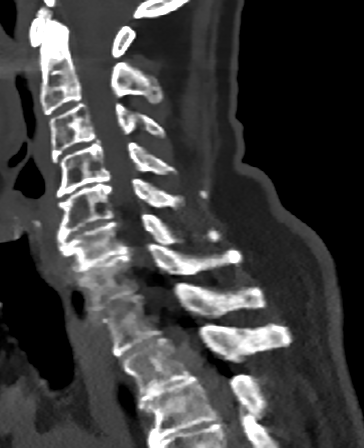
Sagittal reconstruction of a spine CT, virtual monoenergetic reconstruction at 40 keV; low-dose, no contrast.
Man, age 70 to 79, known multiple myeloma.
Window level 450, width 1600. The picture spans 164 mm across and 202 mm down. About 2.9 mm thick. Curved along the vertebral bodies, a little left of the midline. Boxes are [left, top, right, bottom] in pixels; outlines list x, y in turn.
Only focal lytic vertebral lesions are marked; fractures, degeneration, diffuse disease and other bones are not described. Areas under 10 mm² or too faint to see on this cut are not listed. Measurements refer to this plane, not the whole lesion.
Levels shown: C1 to T4.
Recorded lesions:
| Label | Size on this cut | Position |
|---|---|---|
| osteolytic lesion | 7 mm | [49, 74, 60, 85] |
| osteolytic lesion | 4 mm | [77, 109, 85, 116] |
| osteolytic lesion | 10 mm | in 2 parts (size of the first), [68, 162, 80, 182] and [88, 161, 102, 175] |
| osteolytic lesion | 17 mm | [68, 195, 89, 228] |
| osteolytic lesion | 6 mm | [94, 203, 106, 216] |
| osteolytic lesion | 5 mm | [97, 276, 104, 284] |
| osteolytic lesion | 7 mm | [114, 272, 126, 284] |
| osteolytic lesion | 5 mm | in 2 parts (size of the first), [116, 311, 126, 319] and [127, 302, 134, 309] |
| osteolytic lesion | 5 mm | [123, 332, 132, 341] |
| osteolytic lesion | 6 mm | [162, 417, 174, 427] |
| osteolytic lesion | partly shown | [175, 437, 187, 447] |